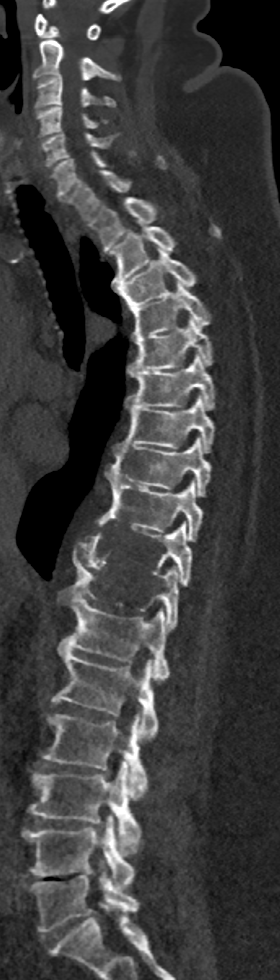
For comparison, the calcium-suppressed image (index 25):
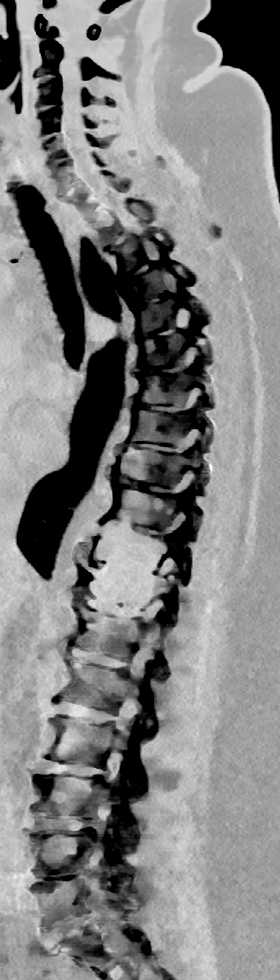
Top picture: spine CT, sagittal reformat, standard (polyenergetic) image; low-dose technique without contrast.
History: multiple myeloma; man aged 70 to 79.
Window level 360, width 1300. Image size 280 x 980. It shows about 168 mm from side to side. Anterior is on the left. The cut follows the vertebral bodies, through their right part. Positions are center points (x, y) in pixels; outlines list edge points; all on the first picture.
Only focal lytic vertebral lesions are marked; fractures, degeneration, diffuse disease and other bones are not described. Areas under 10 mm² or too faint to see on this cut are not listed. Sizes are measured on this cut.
Vertebrae in view: C1 to L5.
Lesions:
| Finding | Size | Location |
|---|---|---|
| focal lytic lesion | 8 by 5 mm | center (149, 345) |
| focal lytic lesion | 21 by 14 mm | center (132, 463) |
| focal lytic lesion | 14 by 9 mm | center (136, 497) |
| focal lytic lesion | 52 by 41 mm | outline (110, 530) (129, 530) (156, 539) (165, 547) (156, 567) (150, 571) (154, 577) (148, 600) (135, 598) (139, 606) (96, 596) (90, 588) (91, 582) (97, 582) (105, 590) (113, 582) (98, 576) (107, 567) (109, 554) (99, 555) (96, 550) (100, 539) |